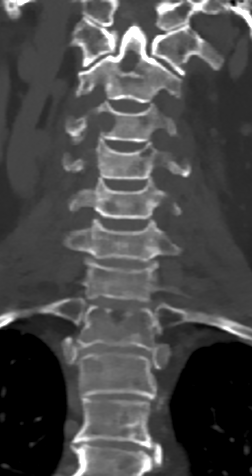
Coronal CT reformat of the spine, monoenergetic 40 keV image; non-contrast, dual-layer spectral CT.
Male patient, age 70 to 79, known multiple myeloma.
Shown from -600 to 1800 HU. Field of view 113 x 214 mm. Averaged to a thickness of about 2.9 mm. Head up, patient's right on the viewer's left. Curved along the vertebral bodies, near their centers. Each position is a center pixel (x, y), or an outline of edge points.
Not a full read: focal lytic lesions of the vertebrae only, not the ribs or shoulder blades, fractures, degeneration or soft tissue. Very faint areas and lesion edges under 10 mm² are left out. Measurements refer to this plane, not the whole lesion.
Vertebrae in view: C1 to T4.
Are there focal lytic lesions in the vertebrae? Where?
13 mm focal lytic lesion, outline (128, 50) (132, 50) (136, 54) (138, 61) (135, 67) (141, 71) (142, 74) (134, 70) (125, 71) (122, 69) (120, 65).
10 mm focal lytic lesion, outline (101, 112) (108, 112) (114, 116) (114, 124) (109, 131) (103, 131) (94, 121) (96, 116).
5 mm focal lytic lesion, at center (146, 152).
5 mm focal lytic lesion, at center (110, 206).
7 mm focal lytic lesion, at center (101, 272).
6 mm focal lytic lesion, at center (116, 315).
6 mm focal lytic lesion, at center (125, 464).